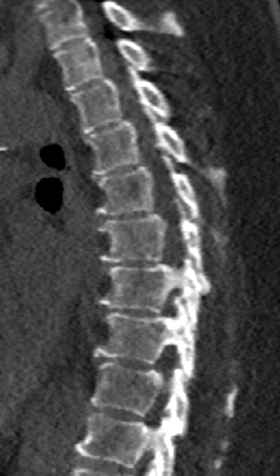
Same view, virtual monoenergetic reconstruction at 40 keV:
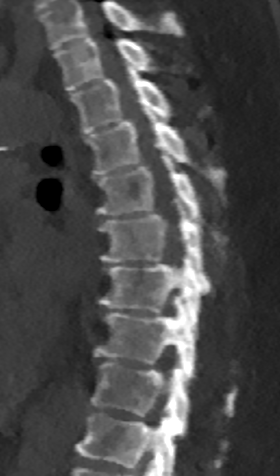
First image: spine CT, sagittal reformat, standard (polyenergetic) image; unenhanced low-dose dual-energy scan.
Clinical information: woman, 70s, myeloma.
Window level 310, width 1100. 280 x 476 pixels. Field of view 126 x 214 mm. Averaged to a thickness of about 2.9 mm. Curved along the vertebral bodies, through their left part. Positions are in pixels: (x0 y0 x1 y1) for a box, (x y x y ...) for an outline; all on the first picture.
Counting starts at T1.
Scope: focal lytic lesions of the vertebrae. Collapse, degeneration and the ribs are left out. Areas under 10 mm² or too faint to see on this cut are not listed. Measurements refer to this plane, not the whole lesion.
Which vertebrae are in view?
Levels shown: T1 to T11.
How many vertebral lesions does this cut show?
Three osteolytic lesions.
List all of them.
10 mm osteolytic lesion, at (95 143 110 161).
8 mm osteolytic lesion, at (127 183 139 198).
18 mm osteolytic lesion, outline (117 424 121 424 124 427 124 431 116 440 115 447 109 447 107 449 107 454 100 458 99 449 103 446 101 444 102 438).